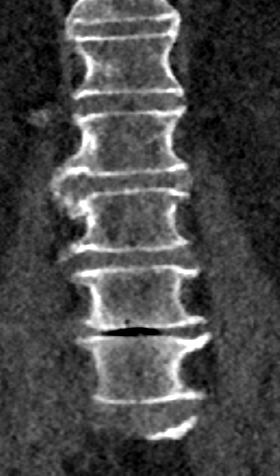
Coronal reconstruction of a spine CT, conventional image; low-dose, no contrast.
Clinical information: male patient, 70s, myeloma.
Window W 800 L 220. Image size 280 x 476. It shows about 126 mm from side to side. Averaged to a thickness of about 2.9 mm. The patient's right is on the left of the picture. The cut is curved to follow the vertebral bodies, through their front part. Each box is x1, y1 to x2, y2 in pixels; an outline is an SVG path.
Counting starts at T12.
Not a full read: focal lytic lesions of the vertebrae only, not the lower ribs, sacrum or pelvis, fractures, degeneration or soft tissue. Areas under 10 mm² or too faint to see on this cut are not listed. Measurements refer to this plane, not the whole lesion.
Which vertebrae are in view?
The image shows T12 to L5.
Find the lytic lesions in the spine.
- Focal osteolytic lesion, 14 x 9 mm, at x1=99 y1=143 x2=122 y2=169.
- Focal osteolytic lesion, 12 x 7 mm, at x1=102 y1=203 x2=124 y2=218.
- Focal osteolytic lesion, 9 x 7 mm, at x1=141 y1=273 x2=159 y2=289.